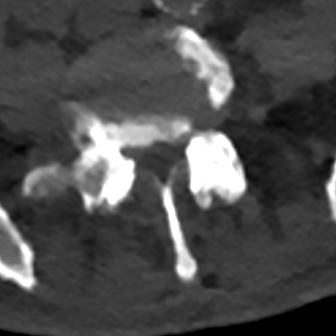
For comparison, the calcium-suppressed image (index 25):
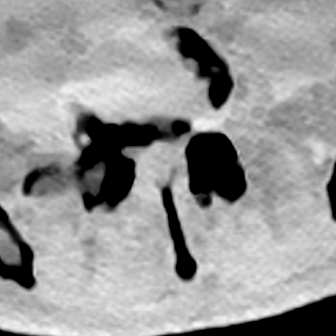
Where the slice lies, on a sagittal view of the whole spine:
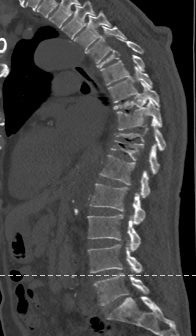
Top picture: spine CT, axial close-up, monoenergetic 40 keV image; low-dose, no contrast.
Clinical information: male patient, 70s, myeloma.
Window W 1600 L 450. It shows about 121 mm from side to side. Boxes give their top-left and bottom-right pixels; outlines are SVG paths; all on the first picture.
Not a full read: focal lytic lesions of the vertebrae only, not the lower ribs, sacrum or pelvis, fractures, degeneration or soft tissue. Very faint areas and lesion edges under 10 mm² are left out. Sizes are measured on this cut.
Levels in the slice: L4 and L5.
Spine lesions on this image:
No focal lytic lesion is marked on this image.